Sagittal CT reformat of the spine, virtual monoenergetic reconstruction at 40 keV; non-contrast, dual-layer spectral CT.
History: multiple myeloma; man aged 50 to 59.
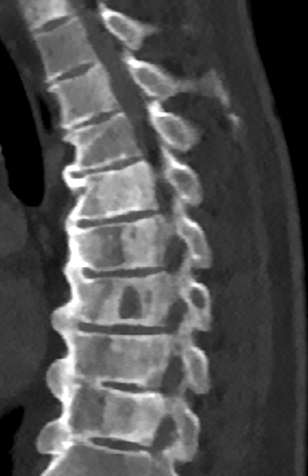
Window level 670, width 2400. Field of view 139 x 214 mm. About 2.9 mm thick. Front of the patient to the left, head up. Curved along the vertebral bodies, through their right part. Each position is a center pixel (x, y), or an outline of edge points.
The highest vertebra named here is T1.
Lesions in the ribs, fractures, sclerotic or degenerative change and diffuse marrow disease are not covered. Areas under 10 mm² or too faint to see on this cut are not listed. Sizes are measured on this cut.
The image shows T1 to T10.
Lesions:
- Focal osteolytic lesion, 9 mm, at center (118, 254).
- Focal osteolytic lesion, 15 mm, at center (130, 302).
- Focal osteolytic lesion, 6 mm, at center (147, 296).
- Focal osteolytic lesion, 9 mm, at center (198, 298).